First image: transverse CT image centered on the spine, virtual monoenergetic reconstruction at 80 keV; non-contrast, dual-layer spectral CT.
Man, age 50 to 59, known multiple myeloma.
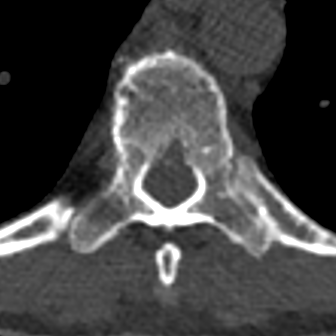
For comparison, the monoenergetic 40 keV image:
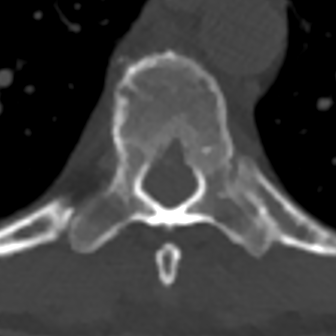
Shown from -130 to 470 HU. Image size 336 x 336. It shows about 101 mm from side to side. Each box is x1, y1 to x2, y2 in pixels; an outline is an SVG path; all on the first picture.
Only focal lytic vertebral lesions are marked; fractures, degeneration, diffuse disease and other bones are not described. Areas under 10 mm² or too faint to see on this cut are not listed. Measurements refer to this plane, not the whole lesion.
Region: thoracic spine.
Levels in the slice: T9 and T10.
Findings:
0.6 x 0.5 cm focal osteolytic lesion, at x1=166 y1=138 x2=182 y2=155.
Summary: one focal osteolytic lesion.